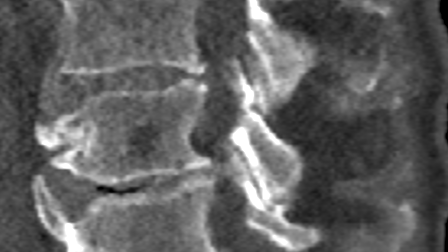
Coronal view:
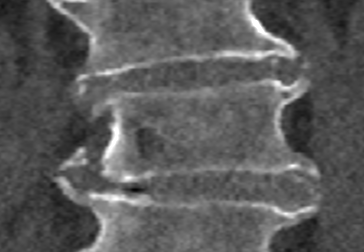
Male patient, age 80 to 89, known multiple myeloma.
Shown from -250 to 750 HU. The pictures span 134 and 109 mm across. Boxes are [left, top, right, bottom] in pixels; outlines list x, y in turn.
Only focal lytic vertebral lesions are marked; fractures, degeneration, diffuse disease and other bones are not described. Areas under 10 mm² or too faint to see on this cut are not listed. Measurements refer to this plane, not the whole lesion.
Sagittal and coronal CT close-ups of one vertebra, conventional image; unenhanced low-dose dual-energy scan.
Region: lumbar spine.
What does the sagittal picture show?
Focal osteolytic lesion, 1.2 x 0.8 cm, at [128, 124, 158, 158].
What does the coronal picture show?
Focal osteolytic lesion, 1.0 x 0.8 cm, at [135, 129, 163, 159].
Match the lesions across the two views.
The lesion at [128, 124, 158, 158] (sagittal) is the one at [135, 129, 163, 159] (coronal): 9 mm front to back, 8 mm side to side, 10 mm tall.